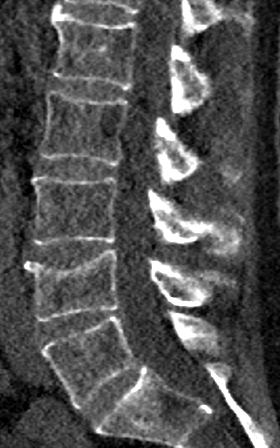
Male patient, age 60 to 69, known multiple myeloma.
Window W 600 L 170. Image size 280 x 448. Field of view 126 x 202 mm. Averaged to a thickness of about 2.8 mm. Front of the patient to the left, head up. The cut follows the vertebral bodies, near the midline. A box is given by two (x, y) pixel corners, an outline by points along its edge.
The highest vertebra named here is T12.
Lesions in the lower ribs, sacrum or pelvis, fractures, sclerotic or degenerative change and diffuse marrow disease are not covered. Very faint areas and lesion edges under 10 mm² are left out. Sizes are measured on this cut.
Sagittal reconstruction of a spine CT, standard (polyenergetic) image; low-dose technique without contrast.
The image shows T12 to L5.
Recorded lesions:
18 mm osteolytic lesion, outline (101, 269) (107, 271) (109, 275) (105, 279) (106, 281) (109, 281) (107, 292) (96, 295) (94, 299) (78, 297) (85, 289) (89, 288) (86, 278) (96, 274) (98, 277) (101, 277) (102, 274) (98, 272). Osteolytic lesion, 15 mm, outline (108, 338) (116, 340) (118, 345) (124, 350) (124, 356) (118, 354) (114, 355) (117, 358) (114, 360) (114, 363) (117, 366) (119, 363) (122, 363) (121, 368) (100, 364) (106, 354) (100, 352) (98, 349) (100, 346) (99, 343).
Total: two osteolytic lesions. Largest: 18 mm.